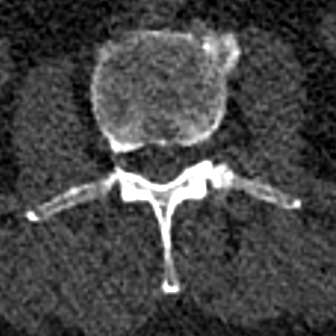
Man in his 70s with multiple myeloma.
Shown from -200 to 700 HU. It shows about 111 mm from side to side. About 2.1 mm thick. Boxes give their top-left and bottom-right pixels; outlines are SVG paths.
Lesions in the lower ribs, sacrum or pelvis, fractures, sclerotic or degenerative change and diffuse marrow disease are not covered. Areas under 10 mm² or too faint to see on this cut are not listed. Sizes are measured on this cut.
Axial CT of the spine, zoomed in, conventional image; non-contrast, dual-layer spectral CT.
The slice lies in the lumbar spine.
The slice passes through L2.
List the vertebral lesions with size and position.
No lytic lesion is recorded on this cut.